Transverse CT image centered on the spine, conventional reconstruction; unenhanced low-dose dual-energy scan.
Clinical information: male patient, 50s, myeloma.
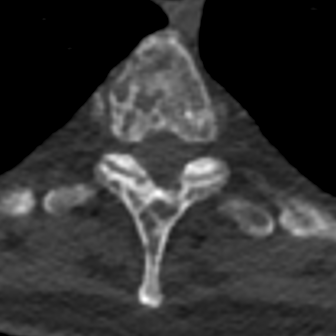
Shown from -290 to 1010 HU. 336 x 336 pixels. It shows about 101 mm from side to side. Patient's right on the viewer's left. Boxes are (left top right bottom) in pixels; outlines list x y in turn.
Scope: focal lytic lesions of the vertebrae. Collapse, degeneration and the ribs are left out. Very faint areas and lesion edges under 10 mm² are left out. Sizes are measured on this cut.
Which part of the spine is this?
Thoracic spine.
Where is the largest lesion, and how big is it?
Osteolytic lesion, 10 x 4 mm, seen as 2 separate areas, of which the first was measured, (185 78 203 108) and (140 54 171 72).
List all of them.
Osteolytic lesion, 6 x 5 mm, at (113 83 128 101).
Osteolytic lesion, 9 x 6 mm, seen as 2 separate areas, of which the first was measured, (134 93 161 111) and (123 112 135 129).
Osteolytic lesion, 10 x 4 mm, seen as 2 separate areas, of which the first was measured, (185 78 203 108) and (140 54 171 72).